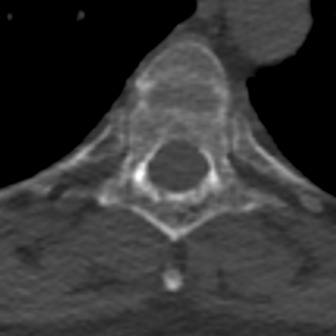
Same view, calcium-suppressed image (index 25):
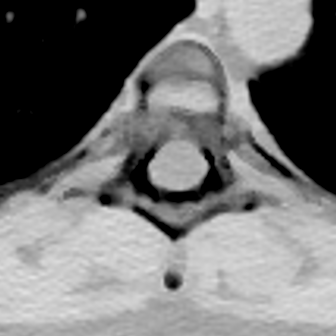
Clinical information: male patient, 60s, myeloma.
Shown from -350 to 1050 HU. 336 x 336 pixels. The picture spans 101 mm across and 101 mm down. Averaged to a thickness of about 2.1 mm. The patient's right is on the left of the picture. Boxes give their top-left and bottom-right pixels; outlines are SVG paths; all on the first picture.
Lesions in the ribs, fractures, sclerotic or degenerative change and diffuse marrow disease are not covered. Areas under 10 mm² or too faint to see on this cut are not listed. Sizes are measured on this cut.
Top picture: axial CT of the spine, zoomed in, conventional reconstruction; low-dose, no contrast.
Thoracic spine.
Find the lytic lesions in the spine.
No lytic lesion was outlined on this cut.